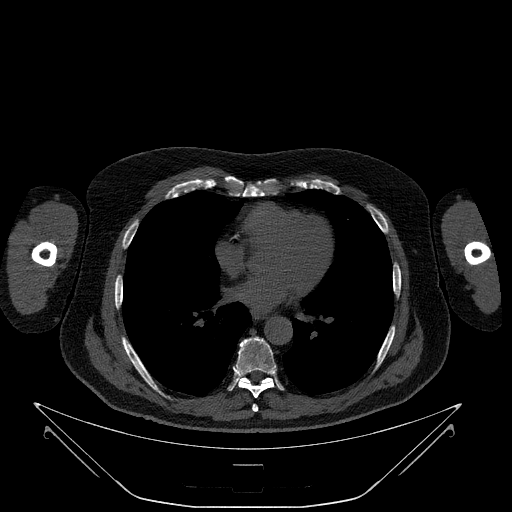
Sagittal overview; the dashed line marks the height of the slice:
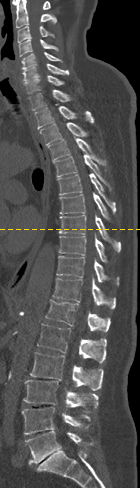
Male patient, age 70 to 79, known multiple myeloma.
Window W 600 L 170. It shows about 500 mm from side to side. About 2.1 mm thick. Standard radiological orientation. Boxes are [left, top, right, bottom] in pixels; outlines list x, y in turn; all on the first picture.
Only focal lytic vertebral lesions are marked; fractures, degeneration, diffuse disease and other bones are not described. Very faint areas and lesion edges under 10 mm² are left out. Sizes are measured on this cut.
Top picture: transverse CT image of the body, virtual monoenergetic reconstruction at 80 keV; low-dose technique without contrast.
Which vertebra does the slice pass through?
The slice cuts parts of T7, T8 and T9.
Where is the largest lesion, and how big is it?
No focal lytic lesion is marked on this image.